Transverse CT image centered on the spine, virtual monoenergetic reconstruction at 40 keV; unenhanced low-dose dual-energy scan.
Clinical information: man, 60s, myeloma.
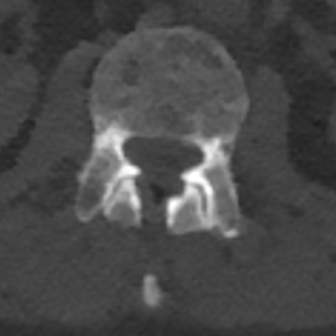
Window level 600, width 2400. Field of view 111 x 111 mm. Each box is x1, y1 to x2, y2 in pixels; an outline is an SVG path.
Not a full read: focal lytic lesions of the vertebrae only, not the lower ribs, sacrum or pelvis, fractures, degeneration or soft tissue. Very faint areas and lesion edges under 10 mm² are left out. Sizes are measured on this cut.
Lumbar spine.
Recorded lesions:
| Finding | Size | Location |
|---|---|---|
| lytic lesion | 9 mm | x1=122 y1=58 x2=137 y2=85 |
| lytic lesion | 19 mm | outline M171 37H184L190 46L199 40L203 46L220 58V66L209 68L203 65L201 61L205 57L204 54L187 55L182 51L171 53Z |